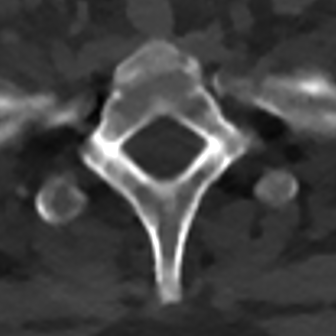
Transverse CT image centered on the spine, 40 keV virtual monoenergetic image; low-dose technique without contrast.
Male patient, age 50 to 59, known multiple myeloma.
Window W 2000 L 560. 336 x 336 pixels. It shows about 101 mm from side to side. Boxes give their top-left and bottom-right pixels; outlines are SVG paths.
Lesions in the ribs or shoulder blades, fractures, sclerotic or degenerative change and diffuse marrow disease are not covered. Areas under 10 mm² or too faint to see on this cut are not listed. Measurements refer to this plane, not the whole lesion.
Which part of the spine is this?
The slice lies in the cervical and thoracic spine.
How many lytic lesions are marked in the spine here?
One osteolytic lesion.
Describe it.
- 28 by 14 mm osteolytic lesion, outline M163 74L167 79L177 80L183 86L187 99L200 97L203 100L205 107L196 117L183 114L181 103L177 99L173 100L170 95H150L148 110L136 121L114 110V103L126 97L128 87L134 89L151 76Z.